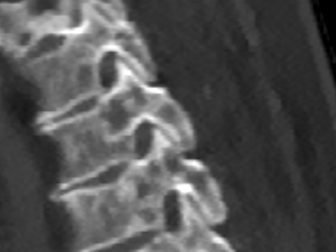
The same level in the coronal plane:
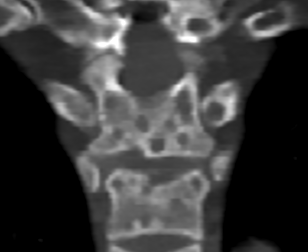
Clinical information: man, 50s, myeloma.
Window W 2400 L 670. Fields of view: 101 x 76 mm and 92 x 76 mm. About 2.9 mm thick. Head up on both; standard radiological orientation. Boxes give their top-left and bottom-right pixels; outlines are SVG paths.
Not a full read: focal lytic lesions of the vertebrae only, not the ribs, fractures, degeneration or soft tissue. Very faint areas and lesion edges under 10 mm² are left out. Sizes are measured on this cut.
Spine CT, one level in sagittal and coronal reformats, 40 keV virtual monoenergetic image; low-dose technique without contrast.
Thoracic spine.
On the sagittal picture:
| Finding | Size | Location |
|---|---|---|
| osteolytic lesion | partly visible | x1=0 y1=15 x2=13 y2=32 |
| osteolytic lesion | partly visible | x1=31 y1=0 x2=55 y2=14 |
| osteolytic lesion | 6 x 4 mm | x1=79 y1=64 x2=91 y2=84 |
| osteolytic lesion | 16 x 6 mm | outline M86 132L101 137L109 145L116 143L124 148L116 149L107 155L92 154L83 142L73 137Z |
| osteolytic lesion | 9 x 7 mm | x1=101 y1=100 x2=127 y2=128 |
| osteolytic lesion | 5 x 4 mm | x1=138 y1=183 x2=150 y2=198 |
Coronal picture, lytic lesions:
| Finding | Size | Location |
|---|---|---|
| osteolytic lesion | 12 x 7 mm | seen as 2 separate areas, of which the first was measured, outline M181 91L186 92L192 118L184 119L175 112L173 126L165 127V121L177 107V95Z and x1=151 y1=139 x2=163 y2=151 |
| osteolytic lesion | 11 x 8 mm | x1=115 y1=201 x2=150 y2=229 |
| osteolytic lesion | 6 x 4 mm | x1=171 y1=199 x2=185 y2=216 |